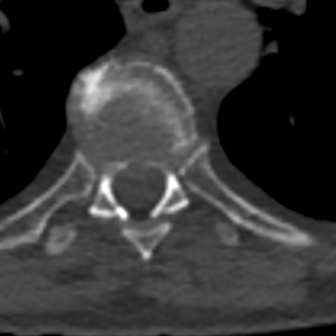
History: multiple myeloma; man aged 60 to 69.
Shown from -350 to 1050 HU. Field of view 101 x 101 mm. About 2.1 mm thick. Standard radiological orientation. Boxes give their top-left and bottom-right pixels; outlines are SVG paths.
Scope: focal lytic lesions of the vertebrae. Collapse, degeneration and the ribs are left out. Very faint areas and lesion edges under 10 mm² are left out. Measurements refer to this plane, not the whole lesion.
Transverse CT image centered on the spine, standard (polyenergetic) image; unenhanced low-dose dual-energy scan.
Thoracic spine.
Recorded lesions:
No focal lytic lesion is marked on this image.